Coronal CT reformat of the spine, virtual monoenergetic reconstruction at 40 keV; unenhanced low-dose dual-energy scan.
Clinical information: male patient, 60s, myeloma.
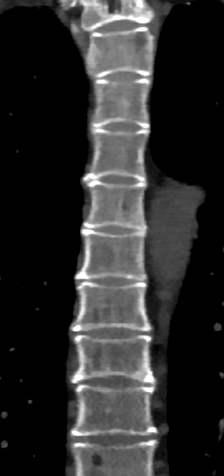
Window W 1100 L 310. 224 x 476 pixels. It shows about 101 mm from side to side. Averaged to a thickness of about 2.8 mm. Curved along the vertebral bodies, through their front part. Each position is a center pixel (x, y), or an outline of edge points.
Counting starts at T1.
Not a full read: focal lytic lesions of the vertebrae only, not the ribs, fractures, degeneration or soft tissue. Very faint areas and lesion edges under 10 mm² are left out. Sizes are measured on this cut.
Levels shown: T1 to T10.
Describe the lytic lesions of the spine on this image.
[{"label": "osteolytic lesion", "size": "partly visible", "location": "center (110, 6)"},
{"label": "osteolytic lesion", "size": "0.6 x 0.5 cm", "location": "center (97, 460)"}]